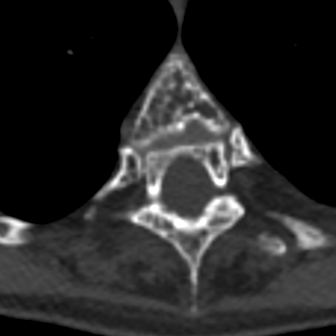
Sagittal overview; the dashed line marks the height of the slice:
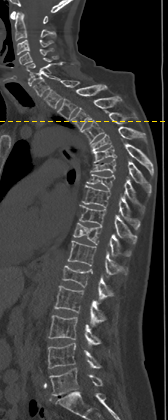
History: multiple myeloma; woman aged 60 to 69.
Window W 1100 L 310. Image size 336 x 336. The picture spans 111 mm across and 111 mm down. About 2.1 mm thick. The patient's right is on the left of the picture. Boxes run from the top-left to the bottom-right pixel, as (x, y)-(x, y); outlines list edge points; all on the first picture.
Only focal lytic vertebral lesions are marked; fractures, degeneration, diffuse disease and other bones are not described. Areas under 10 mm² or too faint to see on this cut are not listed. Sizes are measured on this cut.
First image: transverse CT image centered on the spine, conventional image; low-dose, no contrast.
Levels in the slice: T3, T4 and T5.
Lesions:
| Finding | Size | Location |
|---|---|---|
| focal osteolytic lesion | 18 by 8 mm, attenuation near 10 HU | seen as 3 separate areas, of which the first was measured, outline (174, 72) (181, 73) (181, 90) (189, 93) (190, 99) (171, 110) (169, 120) (163, 124) (161, 118) (167, 111) (172, 98) (171, 93) (176, 87), (186, 101)-(216, 115) and (150, 97)-(160, 124) |